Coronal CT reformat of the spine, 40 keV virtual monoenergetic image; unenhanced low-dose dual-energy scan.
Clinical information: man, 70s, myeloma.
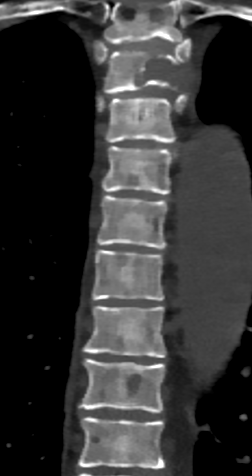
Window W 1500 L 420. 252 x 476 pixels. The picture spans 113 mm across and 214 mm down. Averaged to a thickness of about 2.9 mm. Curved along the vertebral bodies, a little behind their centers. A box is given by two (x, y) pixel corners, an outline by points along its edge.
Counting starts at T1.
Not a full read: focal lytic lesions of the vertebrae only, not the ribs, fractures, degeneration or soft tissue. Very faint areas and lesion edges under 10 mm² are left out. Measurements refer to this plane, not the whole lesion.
Levels shown: T1 to T9.
Levels:
T1: (104, 1)-(181, 43); T2: (104, 52)-(175, 92); T3: (106, 99)-(175, 142); T4: (102, 147)-(170, 193); T5: (98, 197)-(166, 247); T6: (93, 251)-(162, 299); T7: (85, 307)-(166, 357); T8: (80, 360)-(164, 411); T9: (78, 418)-(162, 468)
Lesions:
Osteolytic lesion, 8 mm, at (119, 6)-(136, 19). 6 mm osteolytic lesion, at (150, 8)-(163, 18). Osteolytic lesion, 19 mm, at (135, 58)-(172, 86). 7 mm osteolytic lesion, at (152, 218)-(157, 232). Osteolytic lesion, 10 mm, at (126, 374)-(140, 393).
In all, five osteolytic lesions on this image. Largest: 19 mm.